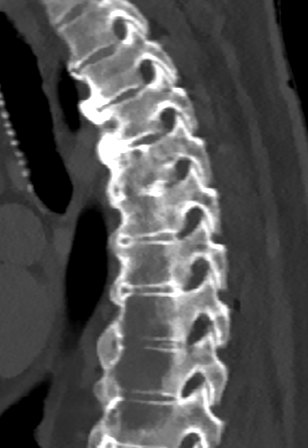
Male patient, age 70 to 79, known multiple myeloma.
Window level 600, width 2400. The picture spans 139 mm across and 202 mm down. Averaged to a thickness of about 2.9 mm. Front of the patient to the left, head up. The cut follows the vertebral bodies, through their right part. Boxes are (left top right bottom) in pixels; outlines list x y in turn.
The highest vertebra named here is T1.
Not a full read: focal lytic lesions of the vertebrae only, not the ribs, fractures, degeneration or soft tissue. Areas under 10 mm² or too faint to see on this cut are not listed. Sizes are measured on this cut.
Sagittal reconstruction of a spine CT, monoenergetic 40 keV image; low-dose technique without contrast.
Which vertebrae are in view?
Levels shown: T1 to T10.
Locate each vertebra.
T1: (41 0 82 23)
T2: (58 0 148 68)
T3: (74 23 176 111)
T4: (84 63 196 152)
T5: (99 116 211 197)
T6: (110 169 220 239)
T7: (117 221 226 289)
T8: (99 273 228 346)
T9: (97 333 226 404)
T10: (89 385 222 447)
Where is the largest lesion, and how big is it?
Focal osteolytic lesion, 2.6 x 2.0 cm, outline (128 346 141 346 147 350 167 354 168 368 161 377 158 388 125 388 119 385 114 370).
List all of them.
Focal osteolytic lesion, 0.8 x 0.5 cm, at (137 175 155 185).
Focal osteolytic lesion, 1.4 x 0.6 cm, at (132 257 152 282).
Focal osteolytic lesion, 2.3 x 1.9 cm, outline (131 297 140 299 151 297 150 300 155 305 157 322 151 320 149 323 163 326 166 330 165 335 144 335 139 338 139 341 125 340 123 315 125 305).
Focal osteolytic lesion, 2.6 x 2.0 cm, outline (128 346 141 346 147 350 167 354 168 368 161 377 158 388 125 388 119 385 114 370).
Focal osteolytic lesion, 1.9 x 1.4 cm, at (115 402 155 432).